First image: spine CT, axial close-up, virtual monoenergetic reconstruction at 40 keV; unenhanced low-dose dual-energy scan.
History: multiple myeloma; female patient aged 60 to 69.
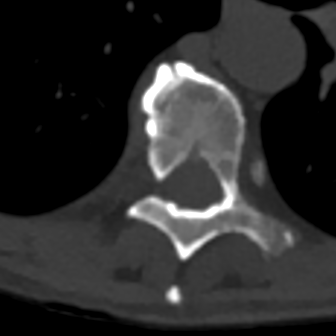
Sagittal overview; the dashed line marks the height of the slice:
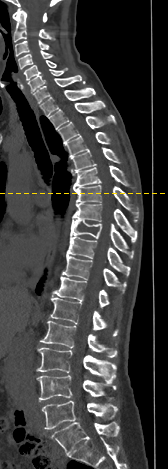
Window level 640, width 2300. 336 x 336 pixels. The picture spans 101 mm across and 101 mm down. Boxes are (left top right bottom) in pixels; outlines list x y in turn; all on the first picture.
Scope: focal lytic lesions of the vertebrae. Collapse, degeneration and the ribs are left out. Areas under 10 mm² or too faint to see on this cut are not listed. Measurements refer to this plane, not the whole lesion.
Level: T7.
T7 lies at (128 62 287 258).
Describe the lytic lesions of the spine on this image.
No lytic lesion was outlined on this cut.